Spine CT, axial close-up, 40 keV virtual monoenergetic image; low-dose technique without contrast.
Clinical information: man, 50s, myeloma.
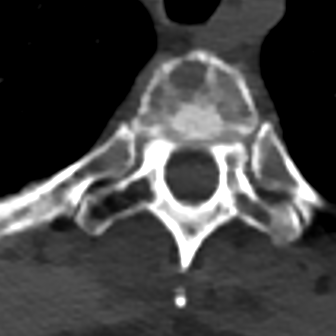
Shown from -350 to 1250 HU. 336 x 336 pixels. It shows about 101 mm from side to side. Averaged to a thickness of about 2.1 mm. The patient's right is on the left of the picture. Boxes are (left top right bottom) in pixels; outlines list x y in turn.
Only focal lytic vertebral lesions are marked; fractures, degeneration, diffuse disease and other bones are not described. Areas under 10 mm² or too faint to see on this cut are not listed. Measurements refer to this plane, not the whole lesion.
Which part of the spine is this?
Region: thoracic spine.
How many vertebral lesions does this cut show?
One lytic lesion.
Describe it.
Lytic lesion, 12 x 10 mm, seen as 3 separate areas, of which the first was measured, (169 62 206 101), outline (219 70 228 74 241 90 241 99 250 112 247 116 236 120 223 118 223 111 237 111 239 103 217 84) and (150 87 162 107).